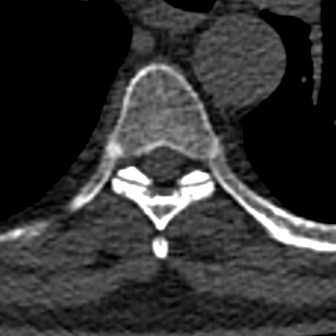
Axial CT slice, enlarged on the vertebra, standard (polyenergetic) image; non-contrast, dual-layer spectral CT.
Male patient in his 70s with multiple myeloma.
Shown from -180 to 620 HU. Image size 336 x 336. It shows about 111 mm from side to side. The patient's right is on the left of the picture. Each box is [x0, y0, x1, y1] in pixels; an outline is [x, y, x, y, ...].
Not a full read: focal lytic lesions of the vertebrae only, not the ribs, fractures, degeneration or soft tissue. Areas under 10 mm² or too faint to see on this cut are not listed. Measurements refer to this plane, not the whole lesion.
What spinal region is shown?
The slice lies in the thoracic spine.
The slice cuts parts of T6 and T7.
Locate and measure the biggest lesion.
No focal lytic lesion is marked on this image.